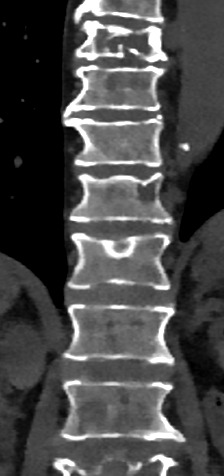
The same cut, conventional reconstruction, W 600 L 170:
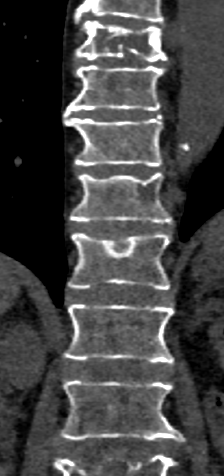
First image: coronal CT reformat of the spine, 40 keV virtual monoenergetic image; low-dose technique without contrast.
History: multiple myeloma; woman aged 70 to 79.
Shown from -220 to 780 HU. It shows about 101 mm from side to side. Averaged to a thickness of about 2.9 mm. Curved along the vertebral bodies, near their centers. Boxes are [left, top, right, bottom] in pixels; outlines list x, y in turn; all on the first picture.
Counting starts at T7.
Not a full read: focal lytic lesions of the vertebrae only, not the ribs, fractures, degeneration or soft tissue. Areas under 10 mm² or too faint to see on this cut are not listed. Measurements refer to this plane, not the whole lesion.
The image shows T7 to L3.
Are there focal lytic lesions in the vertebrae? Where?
| Finding | Size | Location |
|---|---|---|
| lytic lesion | partly shown | [107, 0, 121, 7] |
| lytic lesion | 2.6 x 1.1 cm | [96, 29, 151, 55] |
| lytic lesion | 1.7 x 0.8 cm | in 2 parts (size of the first), [103, 72, 139, 90] and [142, 81, 149, 89] |
| lytic lesion | 1.0 x 0.8 cm | [138, 184, 154, 200] |
| lytic lesion | 0.8 x 0.4 cm | [147, 239, 163, 247] |
| lytic lesion | 1.4 x 1.0 cm | in 2 parts (size of the first), [75, 399, 106, 421] and [77, 418, 84, 433] |
| lytic lesion | partly shown | in 2 parts, [101, 459, 128, 475] and [129, 458, 160, 475] |